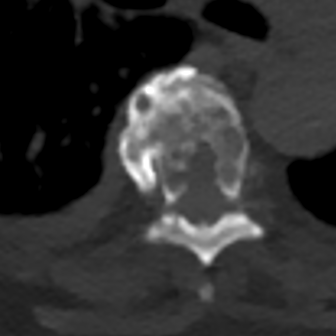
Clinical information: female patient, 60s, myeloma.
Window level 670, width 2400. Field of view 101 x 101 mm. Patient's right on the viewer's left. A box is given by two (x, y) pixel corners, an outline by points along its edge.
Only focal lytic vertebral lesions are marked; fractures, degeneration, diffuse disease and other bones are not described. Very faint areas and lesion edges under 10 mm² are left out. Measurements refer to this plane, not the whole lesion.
Axial CT of the spine, zoomed in, virtual monoenergetic reconstruction at 40 keV; non-contrast, dual-layer spectral CT.
Region: thoracic spine.
Vertebra: (120, 68)-(262, 262).
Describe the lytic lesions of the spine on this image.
18 mm osteolytic lesion, outline (199, 140) (208, 143) (216, 157) (213, 164) (216, 177) (208, 184) (189, 184) (183, 181) (173, 187) (168, 186) (164, 173) (186, 172) (188, 158) (194, 154). Osteolytic lesion, 5 mm, at (224, 128)-(239, 142).
Total: two osteolytic lesions. Largest: 18 mm.